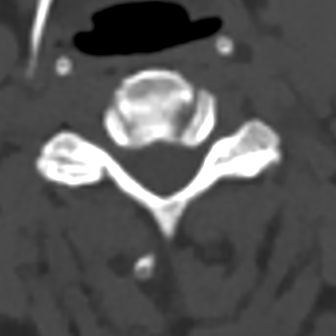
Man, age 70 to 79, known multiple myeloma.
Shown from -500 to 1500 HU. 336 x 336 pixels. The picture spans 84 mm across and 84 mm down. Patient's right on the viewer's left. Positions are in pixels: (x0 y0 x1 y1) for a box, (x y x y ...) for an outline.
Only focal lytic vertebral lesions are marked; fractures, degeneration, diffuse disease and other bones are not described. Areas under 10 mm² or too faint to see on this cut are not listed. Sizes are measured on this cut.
Axial CT of the spine, zoomed in, 40 keV virtual monoenergetic image; low-dose, no contrast.
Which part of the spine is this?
Region: cervical spine.
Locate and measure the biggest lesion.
No lytic lesion is recorded on this cut.